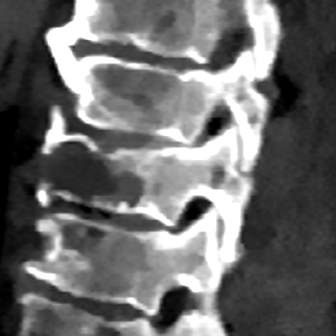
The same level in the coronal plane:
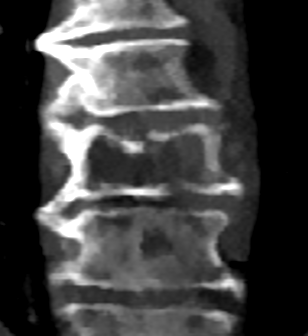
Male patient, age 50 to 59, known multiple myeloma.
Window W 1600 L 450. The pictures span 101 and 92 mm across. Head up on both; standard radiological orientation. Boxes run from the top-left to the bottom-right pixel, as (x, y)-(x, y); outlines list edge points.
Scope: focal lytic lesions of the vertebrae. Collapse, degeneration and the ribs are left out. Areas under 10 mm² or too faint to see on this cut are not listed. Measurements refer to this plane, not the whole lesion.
Two enlarged CT reformats of a vertebra, sagittal then coronal, monoenergetic 40 keV image; low-dose technique without contrast.
Region: thoracic spine.
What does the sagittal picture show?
Osteolytic lesion, 8 by 4 mm, at (155, 14)-(175, 32). Osteolytic lesion, 6 by 3 mm, at (133, 94)-(149, 106). 30 by 16 mm osteolytic lesion, outline (65, 142) (85, 145) (114, 175) (137, 177) (142, 193) (136, 203) (131, 206) (113, 197) (84, 200) (67, 189) (53, 188) (49, 180) (52, 153). 6 by 3 mm osteolytic lesion, at (211, 169)-(223, 186). Osteolytic lesion, 5 by 3 mm, at (88, 228)-(102, 238). Partly shown osteolytic lesion, outline (43, 312) (51, 312) (57, 318) (57, 322) (51, 327) (51, 335) (29, 335) (30, 332) (38, 333) (42, 329). Partly shown osteolytic lesion, at (95, 326)-(119, 335).
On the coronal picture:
8 by 5 mm osteolytic lesion, at (133, 55)-(158, 70). Osteolytic lesion, 11 by 5 mm, at (146, 87)-(181, 104). 37 by 17 mm osteolytic lesion, outline (142, 135) (160, 142) (184, 135) (198, 136) (204, 146) (204, 182) (181, 180) (170, 188) (162, 182) (134, 186) (100, 181) (90, 189) (91, 144) (103, 136) (109, 146) (138, 155) (146, 151). 9 by 4 mm osteolytic lesion, at (101, 217)-(129, 230). Osteolytic lesion, 10 by 9 mm, at (140, 227)-(171, 258). Osteolytic lesion, 6 by 3 mm, at (189, 217)-(204, 234). 10 by 6 mm osteolytic lesion, at (192, 261)-(223, 282). Osteolytic lesion, partly shown, at (84, 309)-(119, 335). 4 by 3 mm osteolytic lesion, at (189, 315)-(200, 326).
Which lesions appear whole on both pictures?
Sagittal (49, 142)-(142, 206) matches coronal (88, 135)-(204, 190); AP 28 mm, transverse 35 mm, craniocaudal 19 mm.
Sagittal (88, 228)-(102, 238) matches coronal (101, 217)-(129, 230); AP 4 mm, transverse 8 mm, craniocaudal 4 mm.